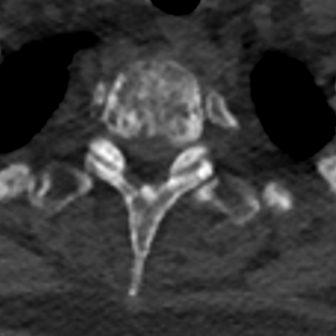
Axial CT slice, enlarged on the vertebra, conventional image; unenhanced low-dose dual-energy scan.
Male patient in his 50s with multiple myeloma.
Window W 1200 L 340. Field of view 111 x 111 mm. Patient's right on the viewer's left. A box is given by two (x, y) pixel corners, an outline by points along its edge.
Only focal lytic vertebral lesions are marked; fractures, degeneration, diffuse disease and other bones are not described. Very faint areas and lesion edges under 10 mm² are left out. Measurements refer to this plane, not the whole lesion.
The slice lies in the thoracic spine.
The slice cuts parts of T2 and T3.
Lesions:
[{"label": "focal osteolytic lesion", "size": "4 x 3 mm", "location": "(108, 112)-(116, 124)"},
{"label": "focal osteolytic lesion", "size": "11 x 4 mm", "location": "outline (132, 71) (138, 73) (140, 79) (125, 95) (125, 100) (121, 101) (117, 92)"},
{"label": "focal osteolytic lesion", "size": "7 x 4 mm", "location": "(164, 64)-(181, 81)"}]